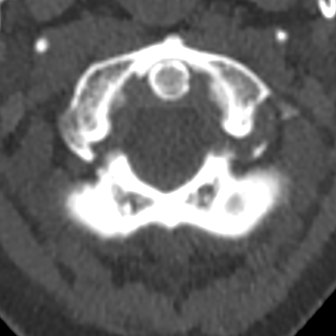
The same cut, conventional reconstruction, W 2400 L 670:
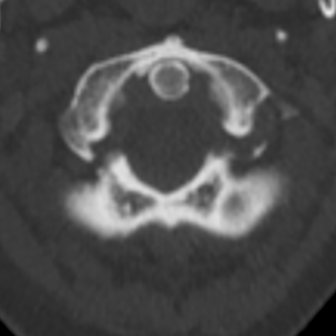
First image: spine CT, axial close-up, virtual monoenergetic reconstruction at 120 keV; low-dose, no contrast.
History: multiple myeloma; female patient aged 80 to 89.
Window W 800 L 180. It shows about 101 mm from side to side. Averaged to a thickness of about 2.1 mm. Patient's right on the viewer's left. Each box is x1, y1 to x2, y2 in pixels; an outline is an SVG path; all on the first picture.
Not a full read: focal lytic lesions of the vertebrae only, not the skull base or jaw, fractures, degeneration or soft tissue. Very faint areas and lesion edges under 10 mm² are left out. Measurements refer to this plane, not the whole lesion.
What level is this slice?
Levels in the slice: C1 and C2.
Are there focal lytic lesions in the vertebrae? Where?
No lytic lesion is recorded on this cut.